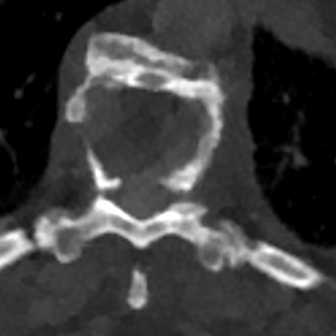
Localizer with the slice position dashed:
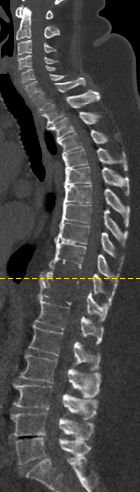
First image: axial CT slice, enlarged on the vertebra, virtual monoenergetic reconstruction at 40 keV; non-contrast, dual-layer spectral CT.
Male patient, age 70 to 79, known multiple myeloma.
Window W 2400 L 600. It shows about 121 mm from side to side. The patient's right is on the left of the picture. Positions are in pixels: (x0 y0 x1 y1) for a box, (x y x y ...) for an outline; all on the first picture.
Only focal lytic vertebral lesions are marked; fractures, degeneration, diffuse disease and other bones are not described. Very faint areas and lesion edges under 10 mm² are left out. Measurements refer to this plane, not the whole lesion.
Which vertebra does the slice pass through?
The slice cuts parts of T9, T10 and T11.
Vertebra: (44 66 235 270).
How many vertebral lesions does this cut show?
One lytic lesion.
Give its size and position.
- Lytic lesion, 45 x 34 mm, outline (96 84 115 92 123 87 169 92 190 107 200 101 206 111 200 118 205 131 195 152 183 164 169 165 166 175 158 160 126 178 110 178 93 150 95 125 85 99).